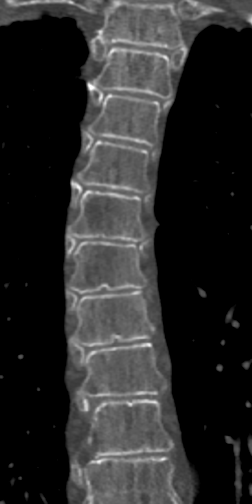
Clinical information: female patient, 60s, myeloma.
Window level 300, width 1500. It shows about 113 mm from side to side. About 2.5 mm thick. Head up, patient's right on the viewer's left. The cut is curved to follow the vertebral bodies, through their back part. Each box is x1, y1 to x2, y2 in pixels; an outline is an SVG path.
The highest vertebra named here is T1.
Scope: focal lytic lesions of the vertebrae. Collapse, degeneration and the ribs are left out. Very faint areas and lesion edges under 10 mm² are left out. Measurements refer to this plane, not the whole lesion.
Coronal reconstruction of a spine CT, standard (polyenergetic) image; low-dose technique without contrast.
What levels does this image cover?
The image shows T1 to T10.
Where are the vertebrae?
T1: x1=101 y1=0 x2=181 y2=48
T2: x1=96 y1=47 x2=172 y2=98
T3: x1=90 y1=94 x2=159 y2=145
T4: x1=79 y1=141 x2=148 y2=191
T5: x1=71 y1=191 x2=144 y2=240
T6: x1=71 y1=243 x2=146 y2=292
T7: x1=75 y1=292 x2=153 y2=344
T8: x1=81 y1=344 x2=164 y2=395
T9: x1=88 y1=399 x2=173 y2=455
T10: x1=84 y1=458 x2=181 y2=503
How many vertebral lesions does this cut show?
Six lytic lesions.
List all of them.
Lytic lesion, 16 by 11 mm, outline M128 54L131 56L130 59H134L138 65V58L140 55H145L150 58L151 69L146 83L140 85L139 76L136 73L133 75L129 73L127 65Z; mean about 70 HU.
Lytic lesion, 14 by 10 mm, outline M95 198L101 203L105 202V199H109L113 210H103L98 223H90L86 211L90 202Z; mean about -20 HU.
Lytic lesion, 10 by 6 mm, at x1=84 y1=265 x2=98 y2=286; mean about 0 HU.
Lytic lesion, 5 by 4 mm, at x1=88 y1=381 x2=96 y2=390.
Lytic lesion, 8 by 4 mm, at x1=92 y1=433 x2=100 y2=449.
Lytic lesion, partly visible, at x1=141 y1=494 x2=149 y2=503.